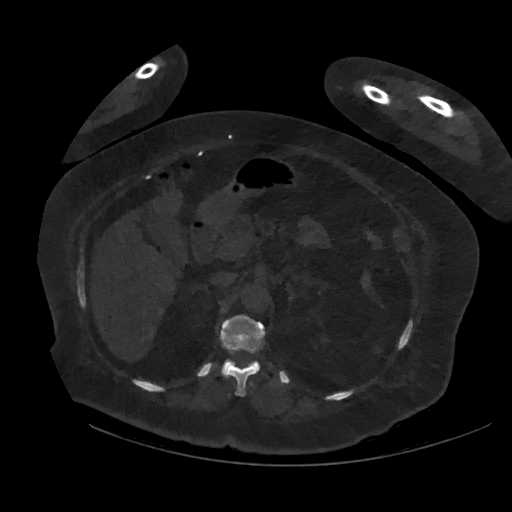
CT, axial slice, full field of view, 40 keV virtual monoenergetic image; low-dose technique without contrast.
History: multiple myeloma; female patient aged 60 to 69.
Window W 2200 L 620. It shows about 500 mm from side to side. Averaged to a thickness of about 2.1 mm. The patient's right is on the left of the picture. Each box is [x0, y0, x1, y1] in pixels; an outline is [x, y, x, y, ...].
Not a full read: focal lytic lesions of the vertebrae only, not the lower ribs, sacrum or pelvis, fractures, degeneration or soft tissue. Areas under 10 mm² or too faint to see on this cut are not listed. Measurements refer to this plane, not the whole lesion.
Region: thoracic and lumbar spine.
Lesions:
No focal lytic lesion is marked on this image.